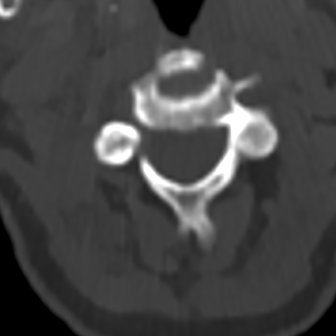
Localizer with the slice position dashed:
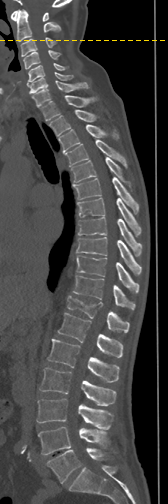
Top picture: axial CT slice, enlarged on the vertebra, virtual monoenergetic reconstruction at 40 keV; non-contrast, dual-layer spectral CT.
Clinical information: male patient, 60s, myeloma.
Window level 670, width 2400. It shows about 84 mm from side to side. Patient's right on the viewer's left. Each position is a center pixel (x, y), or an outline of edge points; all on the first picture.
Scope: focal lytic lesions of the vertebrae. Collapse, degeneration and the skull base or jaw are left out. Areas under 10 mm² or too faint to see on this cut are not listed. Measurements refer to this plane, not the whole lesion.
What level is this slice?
The slice cuts parts of C2 and C3.
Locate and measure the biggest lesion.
No focal lytic lesion is marked on this image.